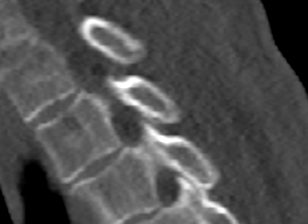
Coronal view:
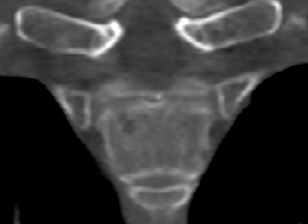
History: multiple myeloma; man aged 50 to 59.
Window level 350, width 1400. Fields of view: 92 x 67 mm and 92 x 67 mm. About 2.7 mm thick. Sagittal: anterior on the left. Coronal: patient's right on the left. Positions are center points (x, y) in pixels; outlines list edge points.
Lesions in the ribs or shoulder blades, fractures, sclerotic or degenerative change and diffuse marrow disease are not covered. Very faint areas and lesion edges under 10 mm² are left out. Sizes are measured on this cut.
Sagittal and coronal CT close-ups of one vertebra, standard (polyenergetic) image; low-dose, no contrast.
Region: cervical and thoracic spine.
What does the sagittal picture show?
6 by 4 mm osteolytic lesion, at center (70, 123).
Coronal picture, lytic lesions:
- 5 by 3 mm osteolytic lesion, at center (127, 125).
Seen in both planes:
Sagittal center (70, 123) matches coronal center (127, 125); AP 5 mm, transverse 3 mm, craniocaudal 5 mm.